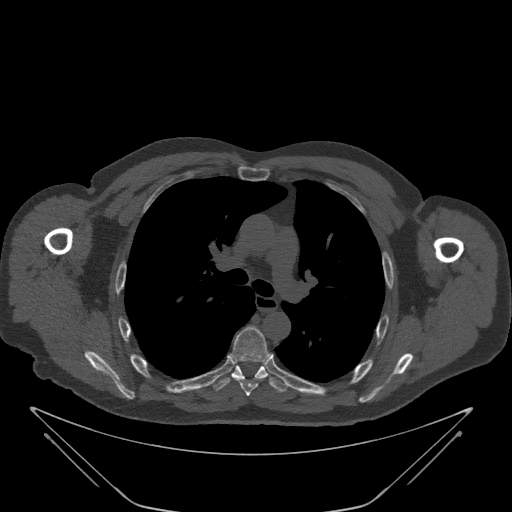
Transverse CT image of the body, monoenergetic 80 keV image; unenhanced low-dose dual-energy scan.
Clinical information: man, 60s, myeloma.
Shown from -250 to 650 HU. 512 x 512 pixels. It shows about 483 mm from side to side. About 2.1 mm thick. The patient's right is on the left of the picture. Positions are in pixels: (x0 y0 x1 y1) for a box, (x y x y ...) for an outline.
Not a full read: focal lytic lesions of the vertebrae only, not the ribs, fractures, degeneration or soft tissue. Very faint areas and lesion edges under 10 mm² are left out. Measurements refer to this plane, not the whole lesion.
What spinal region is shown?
The slice lies in the thoracic spine.
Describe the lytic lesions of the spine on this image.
No focal lytic lesion is marked on this image.